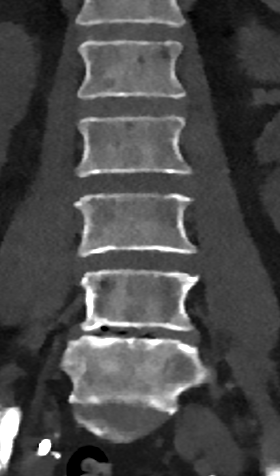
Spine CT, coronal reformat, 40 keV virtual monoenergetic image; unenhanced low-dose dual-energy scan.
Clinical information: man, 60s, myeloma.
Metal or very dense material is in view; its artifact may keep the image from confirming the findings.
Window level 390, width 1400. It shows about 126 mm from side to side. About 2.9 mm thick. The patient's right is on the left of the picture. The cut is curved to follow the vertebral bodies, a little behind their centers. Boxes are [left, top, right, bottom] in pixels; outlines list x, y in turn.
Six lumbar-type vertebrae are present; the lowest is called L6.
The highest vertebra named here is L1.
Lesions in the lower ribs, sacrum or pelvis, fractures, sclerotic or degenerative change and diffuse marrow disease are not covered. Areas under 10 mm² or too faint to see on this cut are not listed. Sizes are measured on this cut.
Vertebrae in view: L1 to L6.
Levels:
L1: [76, 0, 184, 25]; L2: [78, 40, 184, 97]; L3: [76, 117, 190, 175]; L4: [76, 195, 195, 255]; L5: [82, 270, 197, 329]; L6: [62, 336, 204, 412]
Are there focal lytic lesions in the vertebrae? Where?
| Label | Size on this cut | Position |
|---|---|---|
| focal lytic lesion | 7 x 4 mm | [160, 46, 170, 59] |
| focal lytic lesion | 9 x 5 mm | [100, 275, 110, 295] |